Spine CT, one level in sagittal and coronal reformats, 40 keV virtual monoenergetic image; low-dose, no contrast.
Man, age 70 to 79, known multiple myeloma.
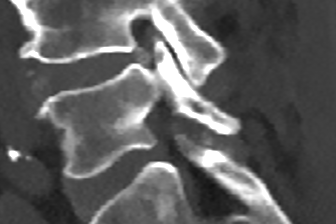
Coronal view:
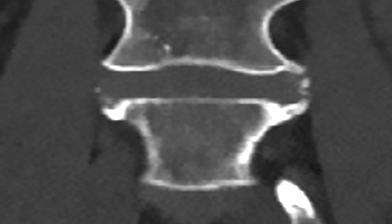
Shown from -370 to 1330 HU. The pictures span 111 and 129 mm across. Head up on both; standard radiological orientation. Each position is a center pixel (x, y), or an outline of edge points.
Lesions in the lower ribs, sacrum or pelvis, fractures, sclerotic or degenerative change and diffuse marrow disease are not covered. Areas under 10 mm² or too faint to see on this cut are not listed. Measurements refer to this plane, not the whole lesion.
The pictures show the lumbar spine.
Centered on L5. Neighbors in view: L4.
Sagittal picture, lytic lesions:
No lytic lesion is recorded on this cut.
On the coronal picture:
No lytic lesion was outlined on this cut.